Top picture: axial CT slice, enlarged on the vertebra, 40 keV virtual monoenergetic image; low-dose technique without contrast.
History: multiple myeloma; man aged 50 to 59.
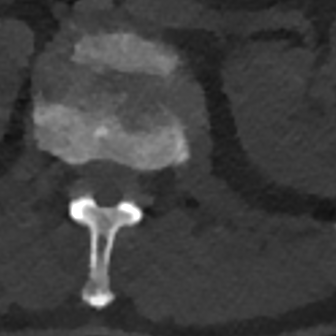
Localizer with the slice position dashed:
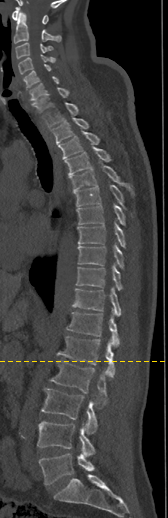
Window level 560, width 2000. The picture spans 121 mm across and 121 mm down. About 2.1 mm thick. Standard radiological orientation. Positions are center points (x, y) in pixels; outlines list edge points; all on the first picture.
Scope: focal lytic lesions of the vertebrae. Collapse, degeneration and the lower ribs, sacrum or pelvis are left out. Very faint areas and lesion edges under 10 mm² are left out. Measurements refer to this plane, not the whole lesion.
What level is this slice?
The slice cuts parts of L1 and L2.
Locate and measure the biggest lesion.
No lytic lesion was outlined on this cut.